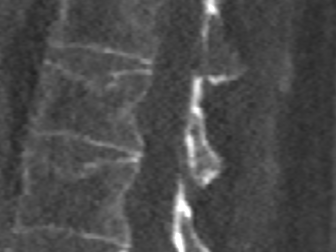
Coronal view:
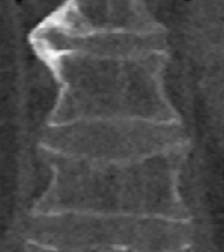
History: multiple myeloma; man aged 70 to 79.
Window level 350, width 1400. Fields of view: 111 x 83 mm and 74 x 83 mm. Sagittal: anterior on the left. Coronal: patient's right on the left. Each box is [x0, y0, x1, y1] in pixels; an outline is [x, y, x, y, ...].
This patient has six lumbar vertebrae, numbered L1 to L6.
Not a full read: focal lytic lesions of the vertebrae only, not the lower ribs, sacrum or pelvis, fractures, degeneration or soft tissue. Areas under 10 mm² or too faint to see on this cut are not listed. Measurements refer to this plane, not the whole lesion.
Spine CT, one level in sagittal and coronal reformats, conventional image; unenhanced low-dose dual-energy scan.
Thoracic and lumbar spine.
The pictures are centered on T12. Neighbors in view: T11, L1 and L2.
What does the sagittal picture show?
| Label | Size on this cut | Position |
|---|---|---|
| osteolytic lesion | 1.4 x 1.0 cm, mean about 0 HU | [74, 12, 113, 41] |
| osteolytic lesion | 1.5 x 1.0 cm, mean about 10 HU | [51, 79, 95, 110] |
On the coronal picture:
| Label | Size on this cut | Position |
|---|---|---|
| osteolytic lesion | partly shown, mean about -10 HU | [84, 0, 106, 22] |
| osteolytic lesion | 1.8 x 1.3 cm, mean about 10 HU | in 2 parts (size of the first), [71, 57, 120, 101] and [126, 64, 145, 92] |
| osteolytic lesion | 1.2 x 0.9 cm, mean about 0 HU | [87, 179, 116, 207] |
| osteolytic lesion | 0.8 x 0.5 cm | [144, 155, 166, 169] |